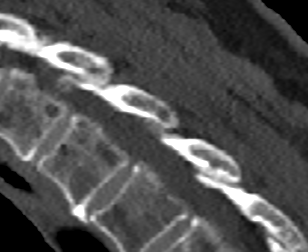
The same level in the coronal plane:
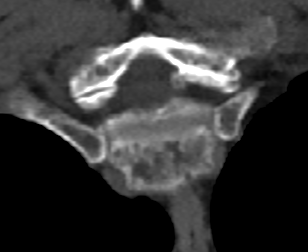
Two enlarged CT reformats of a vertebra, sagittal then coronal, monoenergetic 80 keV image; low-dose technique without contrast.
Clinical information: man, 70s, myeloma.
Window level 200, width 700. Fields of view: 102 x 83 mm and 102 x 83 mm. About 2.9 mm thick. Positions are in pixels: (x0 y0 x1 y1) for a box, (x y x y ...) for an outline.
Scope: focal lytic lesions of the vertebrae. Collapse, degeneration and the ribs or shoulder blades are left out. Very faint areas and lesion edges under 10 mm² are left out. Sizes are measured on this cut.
Cervical and thoracic spine.
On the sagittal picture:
- 4 mm lytic lesion, at (46 105 57 116).
- 4 mm lytic lesion, at (58 145 68 155).
- 8 mm lytic lesion, at (96 143 116 164).
- 16 mm lytic lesion, outline (115 205 124 212 125 221 133 227 139 238 139 245 133 249 126 246 127 237 121 226 115 224 109 229 103 220 103 217).
- Partly shown lytic lesion, at (200 241 213 251).
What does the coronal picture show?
8 mm lytic lesion, at (132 163 151 181).
10 mm lytic lesion, at (165 141 188 162).
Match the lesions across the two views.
Sagittal (58 145 68 155) matches coronal (165 141 188 162).